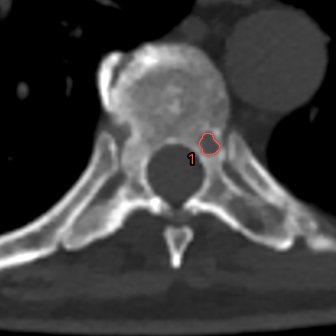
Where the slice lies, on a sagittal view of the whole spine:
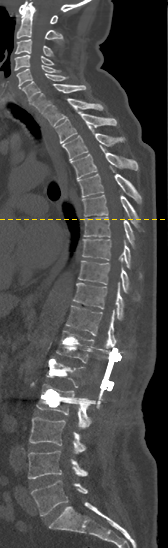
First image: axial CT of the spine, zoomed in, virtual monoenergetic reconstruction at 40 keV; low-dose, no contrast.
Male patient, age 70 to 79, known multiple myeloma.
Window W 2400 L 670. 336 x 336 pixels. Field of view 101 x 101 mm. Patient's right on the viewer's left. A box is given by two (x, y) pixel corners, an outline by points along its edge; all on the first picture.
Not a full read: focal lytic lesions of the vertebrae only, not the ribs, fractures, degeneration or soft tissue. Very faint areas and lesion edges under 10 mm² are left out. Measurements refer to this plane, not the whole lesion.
The slice cuts parts of T6 and T7.
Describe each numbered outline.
1. 6 x 5 mm lytic lesion, at (200, 134)-(218, 153).